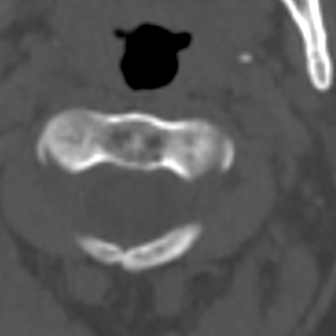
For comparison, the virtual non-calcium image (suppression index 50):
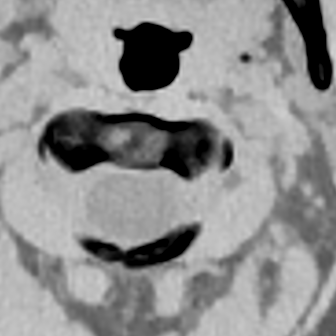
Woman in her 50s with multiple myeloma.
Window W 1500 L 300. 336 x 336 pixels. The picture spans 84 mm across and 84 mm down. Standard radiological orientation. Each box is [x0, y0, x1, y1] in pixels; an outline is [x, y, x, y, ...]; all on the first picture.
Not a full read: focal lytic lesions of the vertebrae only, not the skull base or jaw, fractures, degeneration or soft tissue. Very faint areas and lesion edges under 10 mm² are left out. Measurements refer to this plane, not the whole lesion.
Top picture: axial CT of the spine, zoomed in, conventional image; low-dose technique without contrast.
The slice cuts parts of C1 and C2.
The vertebra's cross-section is at [42, 111, 218, 176].
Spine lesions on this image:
Osteolytic lesion, 7 x 4 mm, at [105, 130, 129, 146]. 5 x 4 mm osteolytic lesion, at [145, 136, 163, 157].
Summary: two osteolytic lesions.